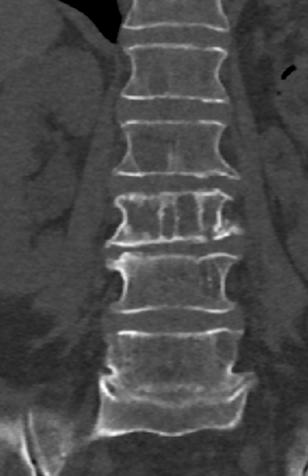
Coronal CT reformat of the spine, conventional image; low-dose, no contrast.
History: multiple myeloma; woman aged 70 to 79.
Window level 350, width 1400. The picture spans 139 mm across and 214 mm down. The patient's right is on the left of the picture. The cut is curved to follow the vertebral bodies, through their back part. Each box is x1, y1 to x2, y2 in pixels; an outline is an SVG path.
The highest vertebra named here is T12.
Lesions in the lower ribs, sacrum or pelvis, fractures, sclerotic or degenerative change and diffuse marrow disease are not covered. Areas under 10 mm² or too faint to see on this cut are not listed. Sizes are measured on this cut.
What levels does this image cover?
The image shows T12 to L5.
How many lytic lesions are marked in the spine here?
Four osteolytic lesions.
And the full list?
Osteolytic lesion, 12 by 9 mm, at x1=149 y1=66 x2=168 y2=92; attenuation near 40 HU.
Osteolytic lesion, 21 by 17 mm, at x1=132 y1=132 x2=170 y2=171; attenuation near 30 HU.
Osteolytic lesion, 20 by 15 mm, seen as 3 separate areas, of which the first was measured, x1=164 y1=196 x2=196 y2=234, x1=127 y1=204 x2=157 y2=230 and x1=203 y1=198 x2=215 y2=223; attenuation near 40 HU.
Osteolytic lesion, 12 by 7 mm, at x1=216 y1=334 x2=233 y2=358; attenuation near 30 HU.